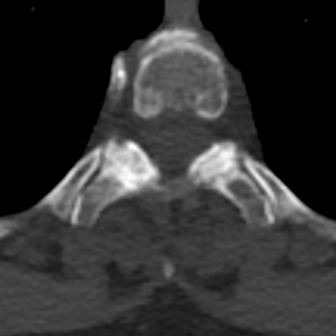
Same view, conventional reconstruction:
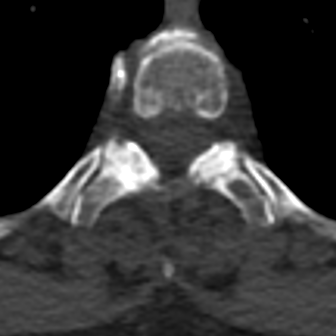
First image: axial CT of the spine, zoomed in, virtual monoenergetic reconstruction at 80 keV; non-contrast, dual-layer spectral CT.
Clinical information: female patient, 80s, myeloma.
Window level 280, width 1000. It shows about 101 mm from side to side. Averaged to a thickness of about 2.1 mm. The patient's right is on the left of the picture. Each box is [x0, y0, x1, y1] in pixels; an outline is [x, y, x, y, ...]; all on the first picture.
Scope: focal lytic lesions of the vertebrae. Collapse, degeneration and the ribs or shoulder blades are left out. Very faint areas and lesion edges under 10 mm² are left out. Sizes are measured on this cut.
Region: thoracic spine.
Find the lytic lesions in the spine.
No lytic lesion was outlined on this cut.